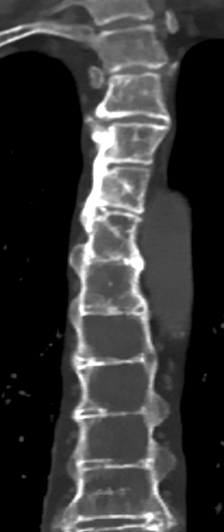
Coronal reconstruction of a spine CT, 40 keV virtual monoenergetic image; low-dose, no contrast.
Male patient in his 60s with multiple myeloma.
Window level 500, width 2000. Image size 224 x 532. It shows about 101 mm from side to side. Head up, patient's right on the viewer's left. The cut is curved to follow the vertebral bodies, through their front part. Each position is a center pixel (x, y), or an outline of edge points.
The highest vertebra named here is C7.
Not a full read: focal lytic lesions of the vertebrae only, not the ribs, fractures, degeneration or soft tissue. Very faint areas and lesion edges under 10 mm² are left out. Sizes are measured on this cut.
The image shows C7 to T11.
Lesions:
- 0.6 x 0.2 cm focal lytic lesion, at center (131, 200).
- 1.0 x 0.5 cm focal lytic lesion, at center (120, 222).
- 3.1 x 2.0 cm focal lytic lesion, in 2 parts (size of the first), outline (118, 315) (137, 320) (142, 326) (142, 351) (129, 358) (101, 357) (94, 346) (85, 341) (83, 318) and outline (135, 363) (138, 363) (147, 375) (143, 402) (129, 409) (122, 405) (103, 406) (92, 399) (87, 383) (92, 373) (93, 377) (96, 377) (97, 368).
- 2.9 x 2.1 cm focal lytic lesion, outline (126, 415) (141, 416) (147, 427) (145, 454) (135, 461) (93, 457) (87, 448) (87, 430) (105, 418).
- 3.0 x 1.8 cm focal lytic lesion, outline (126, 468) (147, 471) (145, 477) (151, 489) (147, 491) (147, 497) (138, 500) (140, 504) (133, 507) (127, 501) (126, 492) (130, 489) (129, 486) (121, 486) (117, 489) (111, 489) (110, 487) (98, 488) (92, 492) (85, 490) (85, 483) (100, 476) (111, 479) (114, 469).